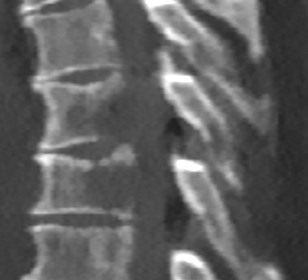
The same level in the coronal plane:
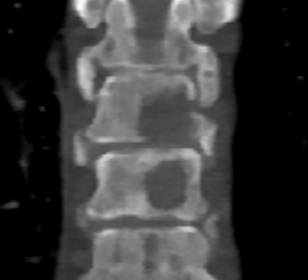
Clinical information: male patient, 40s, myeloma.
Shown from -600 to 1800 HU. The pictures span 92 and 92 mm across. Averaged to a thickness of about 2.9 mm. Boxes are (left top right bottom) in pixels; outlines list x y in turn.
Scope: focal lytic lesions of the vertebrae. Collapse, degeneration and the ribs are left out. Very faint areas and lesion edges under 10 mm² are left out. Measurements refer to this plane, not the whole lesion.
Two enlarged CT reformats of a vertebra, sagittal then coronal, monoenergetic 40 keV image; low-dose, no contrast.
The pictures show the thoracic spine.
The pictures are centered on T6. Also in view: T4, T5, T7 and T8.
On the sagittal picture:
Lytic lesion, 8 x 6 mm, at (69 20 88 47). 21 x 14 mm lytic lesion, outline (123 89 130 94 121 107 121 138 101 139 93 123 84 123 77 131 70 128 67 113 72 107 84 106 85 118 97 112 106 112 109 109 109 97 119 94). Lytic lesion, 17 x 13 mm, at (84 165 134 209). 4 x 4 mm lytic lesion, at (47 237 59 249). 5 x 2 mm lytic lesion, at (106 244 114 259).
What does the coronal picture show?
20 x 16 mm lytic lesion, at (137 84 190 139). 16 x 13 mm lytic lesion, at (143 160 186 209). 10 x 4 mm lytic lesion, seen as 2 separate areas, of which the first was measured, (143 235 157 267) and (170 255 180 270).
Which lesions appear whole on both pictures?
Sagittal (67 89 130 139) matches coronal (137 84 190 139); AP 19 mm, transverse 16 mm, craniocaudal 17 mm.
Sagittal (84 165 134 209) matches coronal (143 160 186 209); AP 15 mm, transverse 13 mm, craniocaudal 15 mm.